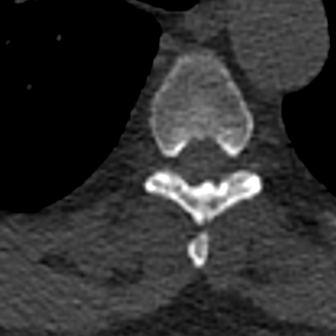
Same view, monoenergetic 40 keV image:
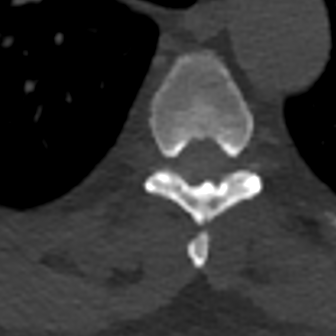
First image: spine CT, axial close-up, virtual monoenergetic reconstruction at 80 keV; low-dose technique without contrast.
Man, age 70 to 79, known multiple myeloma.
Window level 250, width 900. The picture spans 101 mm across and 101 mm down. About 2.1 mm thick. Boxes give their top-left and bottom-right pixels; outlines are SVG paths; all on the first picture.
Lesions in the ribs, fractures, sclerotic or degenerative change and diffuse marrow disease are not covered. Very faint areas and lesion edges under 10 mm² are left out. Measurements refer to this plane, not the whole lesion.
The slice lies in the thoracic spine.
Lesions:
No lytic lesion was outlined on this cut.